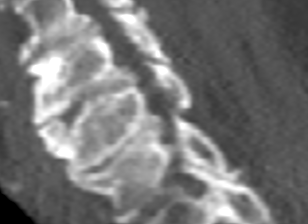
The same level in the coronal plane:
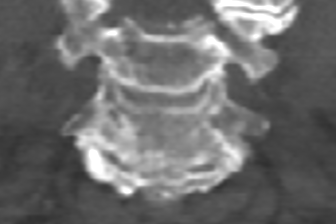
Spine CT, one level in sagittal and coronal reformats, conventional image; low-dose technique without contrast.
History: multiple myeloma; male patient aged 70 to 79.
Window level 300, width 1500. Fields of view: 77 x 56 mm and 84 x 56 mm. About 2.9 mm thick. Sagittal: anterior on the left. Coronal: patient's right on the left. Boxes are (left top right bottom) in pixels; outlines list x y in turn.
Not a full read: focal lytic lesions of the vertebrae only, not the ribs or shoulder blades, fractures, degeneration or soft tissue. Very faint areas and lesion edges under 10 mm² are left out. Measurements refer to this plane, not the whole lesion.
Cervical and thoracic spine.
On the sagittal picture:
Lytic lesion, partly visible, outline (175 203 186 208 182 223 163 223).
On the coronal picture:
14 mm lytic lesion, outline (156 44 166 47 170 56 176 50 173 45 177 45 177 51 186 50 193 59 179 63 137 61 138 57 150 56 151 48).